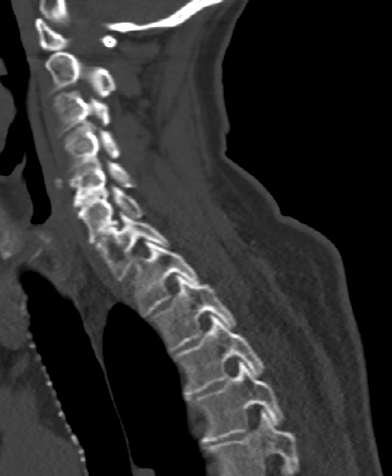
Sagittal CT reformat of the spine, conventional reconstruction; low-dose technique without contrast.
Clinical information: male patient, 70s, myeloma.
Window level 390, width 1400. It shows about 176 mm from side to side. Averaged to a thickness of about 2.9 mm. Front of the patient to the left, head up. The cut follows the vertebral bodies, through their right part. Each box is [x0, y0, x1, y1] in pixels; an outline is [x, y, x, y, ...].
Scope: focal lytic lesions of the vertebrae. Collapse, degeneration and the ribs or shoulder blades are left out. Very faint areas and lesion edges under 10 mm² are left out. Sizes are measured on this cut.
The image shows C1 to T5.
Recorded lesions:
- 11 mm focal osteolytic lesion, at [107, 239, 123, 259].